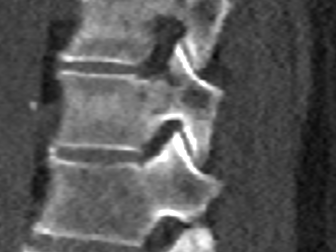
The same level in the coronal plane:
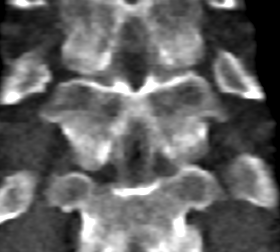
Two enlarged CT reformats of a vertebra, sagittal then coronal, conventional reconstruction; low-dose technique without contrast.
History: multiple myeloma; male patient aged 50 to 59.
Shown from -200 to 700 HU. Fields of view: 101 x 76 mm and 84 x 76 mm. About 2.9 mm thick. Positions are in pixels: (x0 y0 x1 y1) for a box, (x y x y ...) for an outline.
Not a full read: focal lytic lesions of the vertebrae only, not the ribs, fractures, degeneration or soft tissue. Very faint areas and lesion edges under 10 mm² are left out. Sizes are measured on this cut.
Thoracic spine.
Centered on T10. Neighbors in view: T9, T11 and T12.
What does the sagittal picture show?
Lytic lesion, 8 x 6 mm, at (183 89 208 107). 6 x 5 mm lytic lesion, at (177 182 195 197).
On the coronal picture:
8 x 5 mm lytic lesion, at (176 86 201 103).
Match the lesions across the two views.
Sagittal (183 89 208 107) matches coronal (176 86 201 103); AP 8 mm, transverse 8 mm, craniocaudal 6 mm.